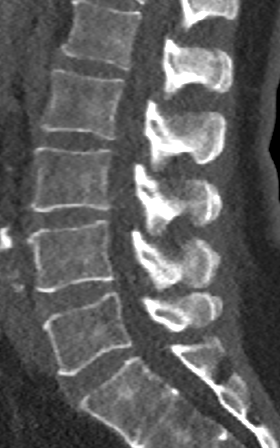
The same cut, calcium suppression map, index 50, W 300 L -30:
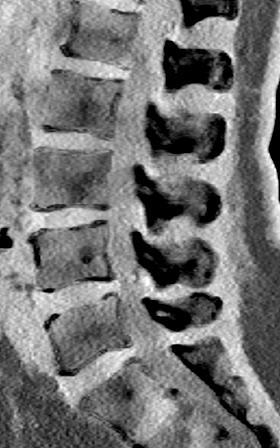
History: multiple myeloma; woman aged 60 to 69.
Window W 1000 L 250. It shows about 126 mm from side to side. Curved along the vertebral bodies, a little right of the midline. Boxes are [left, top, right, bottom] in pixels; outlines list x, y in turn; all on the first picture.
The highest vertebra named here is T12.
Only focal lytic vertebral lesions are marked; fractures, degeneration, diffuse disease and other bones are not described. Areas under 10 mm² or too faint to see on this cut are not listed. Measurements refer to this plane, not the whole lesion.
Top picture: spine CT, sagittal reformat, conventional image; unenhanced low-dose dual-energy scan.
Levels shown: T12 to L5.
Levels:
T12: [134, 0, 239, 30]; L1: [62, 0, 232, 97]; L2: [42, 69, 226, 168]; L3: [31, 147, 221, 231]; L4: [27, 220, 219, 291]; L5: [43, 292, 221, 375]
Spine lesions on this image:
No lytic lesion was outlined on this cut.